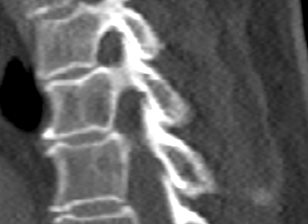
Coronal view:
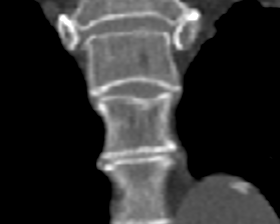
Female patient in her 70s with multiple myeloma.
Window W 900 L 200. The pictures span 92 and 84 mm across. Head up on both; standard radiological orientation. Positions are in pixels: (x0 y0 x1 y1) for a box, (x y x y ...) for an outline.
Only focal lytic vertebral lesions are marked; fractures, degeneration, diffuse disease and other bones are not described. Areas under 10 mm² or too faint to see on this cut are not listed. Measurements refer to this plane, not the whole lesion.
Sagittal and coronal CT close-ups of one vertebra, monoenergetic 80 keV image; low-dose, no contrast.
Region: thoracic spine.
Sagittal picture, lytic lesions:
Osteolytic lesion, 6 by 4 mm, at (63 94 76 112). 8 by 4 mm osteolytic lesion, at (91 98 105 123).
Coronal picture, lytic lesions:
Osteolytic lesion, 4 by 2 mm, at (139 53 147 67).